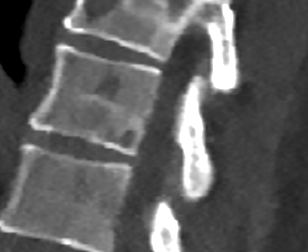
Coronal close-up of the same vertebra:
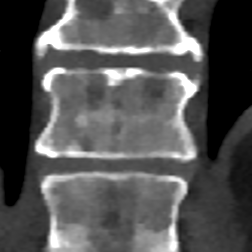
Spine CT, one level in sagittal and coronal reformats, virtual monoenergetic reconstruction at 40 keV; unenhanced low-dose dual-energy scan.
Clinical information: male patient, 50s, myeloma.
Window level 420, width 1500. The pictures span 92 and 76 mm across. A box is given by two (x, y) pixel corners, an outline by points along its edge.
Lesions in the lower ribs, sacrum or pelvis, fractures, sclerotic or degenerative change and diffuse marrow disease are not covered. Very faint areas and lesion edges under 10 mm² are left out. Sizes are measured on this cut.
Thoracic and lumbar spine.
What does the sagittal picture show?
| Finding | Size | Location |
|---|---|---|
| lytic lesion | partly shown | (83, 0)-(118, 21) |
| lytic lesion | 8 by 6 mm | (96, 71)-(120, 95) |
| lytic lesion | 9 by 5 mm | (105, 130)-(134, 147) |
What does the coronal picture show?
| Label | Size on this cut | Position |
|---|---|---|
| lytic lesion | partly shown | (78, 0)-(110, 19) |
| lytic lesion | 5 by 3 mm | (78, 140)-(92, 151) |
| lytic lesion | 8 by 5 mm | (87, 80)-(103, 105) |
| lytic lesion | 8 by 7 mm | (142, 78)-(165, 100) |
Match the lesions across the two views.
The lesion at (96, 71)-(120, 95) (sagittal) is the one at (87, 80)-(103, 105) (coronal): 7 mm front to back, 5 mm side to side, 8 mm tall.
Sagittal (105, 130)-(134, 147) matches coronal (78, 140)-(92, 151); AP 9 mm, transverse 4 mm, craniocaudal 5 mm.